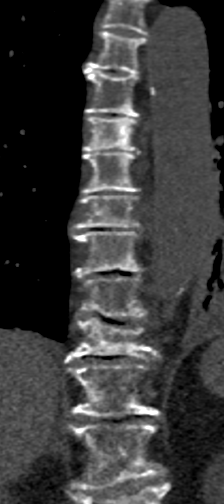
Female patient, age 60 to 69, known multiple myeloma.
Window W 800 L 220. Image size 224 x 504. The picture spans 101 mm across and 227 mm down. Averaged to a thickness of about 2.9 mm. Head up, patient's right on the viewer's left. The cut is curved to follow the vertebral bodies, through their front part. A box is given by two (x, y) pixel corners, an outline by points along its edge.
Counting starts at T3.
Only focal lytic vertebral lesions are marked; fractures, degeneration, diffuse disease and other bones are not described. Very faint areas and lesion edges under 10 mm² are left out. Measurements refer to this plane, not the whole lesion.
Spine CT, coronal reformat, conventional reconstruction; unenhanced low-dose dual-energy scan.
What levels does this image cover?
Levels shown: T3 to L2.
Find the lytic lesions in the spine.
Lytic lesion, 12 x 9 mm, at (119, 5)-(138, 25).
Lytic lesion, 13 x 10 mm, at (104, 40)-(131, 63).
Lytic lesion, 13 x 10 mm, at (102, 81)-(125, 106).
Lytic lesion, 9 x 6 mm, at (109, 200)-(125, 214).
Lytic lesion, 9 x 4 mm, at (118, 288)-(127, 307).